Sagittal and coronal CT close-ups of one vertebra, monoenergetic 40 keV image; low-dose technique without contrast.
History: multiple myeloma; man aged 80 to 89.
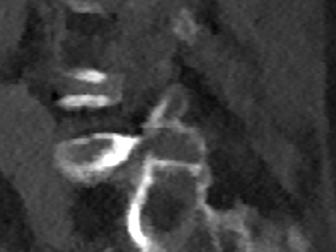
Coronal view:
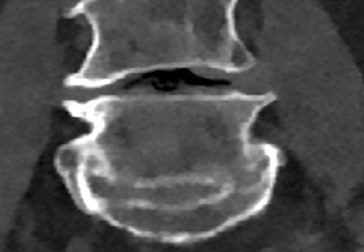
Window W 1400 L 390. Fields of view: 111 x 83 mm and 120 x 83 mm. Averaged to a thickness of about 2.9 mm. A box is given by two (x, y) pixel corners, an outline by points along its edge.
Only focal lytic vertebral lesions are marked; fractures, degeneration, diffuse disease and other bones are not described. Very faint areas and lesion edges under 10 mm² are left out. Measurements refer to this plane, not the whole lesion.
Region: lumbar spine.
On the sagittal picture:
14 by 6 mm focal osteolytic lesion, outline (98, 139) (108, 140) (109, 146) (98, 149) (91, 159) (81, 163) (73, 161) (80, 145).
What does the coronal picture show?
- Partly shown focal osteolytic lesion, at (193, 0)-(225, 47).
- 6 by 4 mm focal osteolytic lesion, at (232, 46)-(245, 65).
- 7 by 6 mm focal osteolytic lesion, at (60, 150)-(77, 170).
- 6 by 4 mm focal osteolytic lesion, at (115, 129)-(130, 146).
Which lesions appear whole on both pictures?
The lesion at (73, 139)-(110, 163) (sagittal) is the one at (60, 150)-(77, 170) (coronal): 12 mm front to back, 6 mm side to side, 8 mm tall.